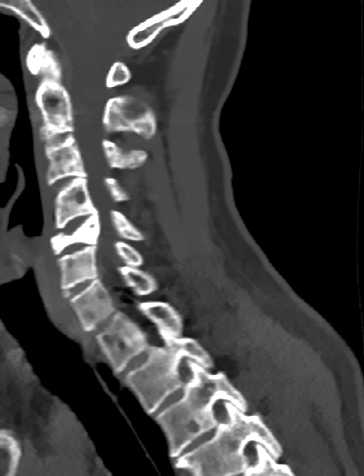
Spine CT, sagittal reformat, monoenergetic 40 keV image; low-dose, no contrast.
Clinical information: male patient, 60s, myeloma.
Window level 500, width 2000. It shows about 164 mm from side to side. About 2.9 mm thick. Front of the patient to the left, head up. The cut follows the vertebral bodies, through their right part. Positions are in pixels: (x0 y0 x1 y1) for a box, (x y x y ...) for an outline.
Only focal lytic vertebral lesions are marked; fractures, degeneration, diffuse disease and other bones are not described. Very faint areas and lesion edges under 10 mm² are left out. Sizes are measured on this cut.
Vertebrae in view: C1 to T5.
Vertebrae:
C1: (27 44 130 85); C2: (35 54 156 138); C3: (46 136 145 183); C4: (55 178 126 227); C5: (50 212 142 254); C6: (57 242 141 294); C7: (70 266 154 330); T1: (97 302 182 371); T2: (126 330 212 412); T3: (157 362 246 455); T4: (176 403 282 475); T5: (244 446 295 475)
Findings:
- Osteolytic lesion, 6 x 4 mm, at (46 98 58 107).
- Osteolytic lesion, 5 x 4 mm, at (75 192 84 202).
- Osteolytic lesion, 6 x 4 mm, at (103 335 116 343).
- Osteolytic lesion, 6 x 4 mm, at (187 421 197 431).
- Osteolytic lesion, 4 x 3 mm, at (229 441 236 449).